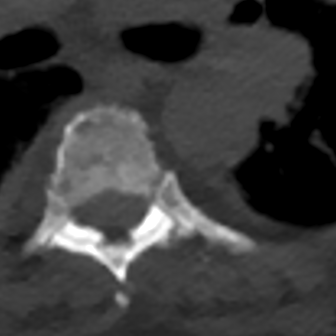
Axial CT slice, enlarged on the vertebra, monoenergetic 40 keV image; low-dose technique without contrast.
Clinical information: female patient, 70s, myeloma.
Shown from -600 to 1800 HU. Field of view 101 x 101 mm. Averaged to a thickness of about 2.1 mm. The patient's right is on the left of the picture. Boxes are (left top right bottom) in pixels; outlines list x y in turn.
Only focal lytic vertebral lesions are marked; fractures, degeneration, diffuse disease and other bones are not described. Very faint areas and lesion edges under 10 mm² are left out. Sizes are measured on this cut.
Thoracic spine.
Spine lesions on this image:
| Label | Size on this cut | Position |
|---|---|---|
| osteolytic lesion | 5 x 3 mm | (77 122 92 134) |